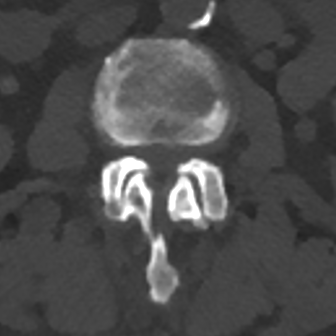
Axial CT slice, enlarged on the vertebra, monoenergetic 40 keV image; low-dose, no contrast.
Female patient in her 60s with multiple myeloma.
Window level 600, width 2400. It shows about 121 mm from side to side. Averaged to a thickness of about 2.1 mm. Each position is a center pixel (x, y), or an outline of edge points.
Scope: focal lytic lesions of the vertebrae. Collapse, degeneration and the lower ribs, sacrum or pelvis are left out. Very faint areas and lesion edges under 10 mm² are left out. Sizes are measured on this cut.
Region: lumbar spine.
Spine lesions on this image:
No lytic lesion is recorded on this cut.